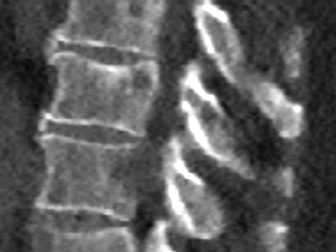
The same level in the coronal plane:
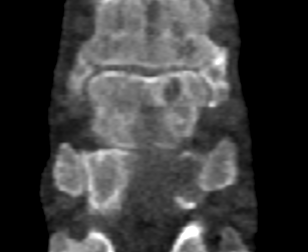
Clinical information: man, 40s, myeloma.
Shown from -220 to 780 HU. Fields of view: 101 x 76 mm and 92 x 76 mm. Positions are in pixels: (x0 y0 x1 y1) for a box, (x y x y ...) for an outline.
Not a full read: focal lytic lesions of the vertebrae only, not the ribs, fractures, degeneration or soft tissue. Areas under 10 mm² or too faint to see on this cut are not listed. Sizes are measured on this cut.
Sagittal and coronal CT close-ups of one vertebra, conventional image; unenhanced low-dose dual-energy scan.
Region: thoracic spine.
Centered on T9. Neighbors in view: T7, T8, T10 and T11.
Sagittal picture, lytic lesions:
Osteolytic lesion, partly visible, at (130 0 142 16).
Osteolytic lesion, 8 x 6 mm, at (124 71 148 90).
Osteolytic lesion, 8 x 5 mm, at (48 179 65 202).
Osteolytic lesion, 6 x 3 mm, at (66 143 76 161).
Osteolytic lesion, 13 x 9 mm, outline (134 149 140 149 142 153 136 172 135 188 128 190 124 186 129 180 112 178 110 166 118 160 125 162 134 153).
Osteolytic lesion, partly visible, at (29 227 53 251).
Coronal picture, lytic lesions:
Osteolytic lesion, partly visible, seen as 3 separate areas, (145 0 159 34), (177 39 195 56) and (172 22 182 36).
Osteolytic lesion, 7 x 5 mm, at (164 79 179 102).
Osteolytic lesion, 12 x 7 mm, at (173 159 196 196).
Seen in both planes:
Sagittal (124 71 148 90) matches coronal (164 79 179 102); AP 7 mm, transverse 5 mm, craniocaudal 7 mm.
The lesion at (110 149 142 190) (sagittal) is the one at (173 159 196 196) (coronal): 10 mm front to back, 7 mm side to side, 12 mm tall.